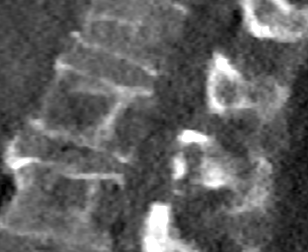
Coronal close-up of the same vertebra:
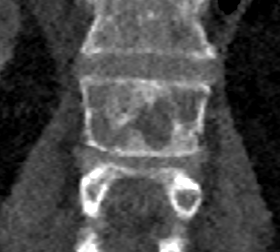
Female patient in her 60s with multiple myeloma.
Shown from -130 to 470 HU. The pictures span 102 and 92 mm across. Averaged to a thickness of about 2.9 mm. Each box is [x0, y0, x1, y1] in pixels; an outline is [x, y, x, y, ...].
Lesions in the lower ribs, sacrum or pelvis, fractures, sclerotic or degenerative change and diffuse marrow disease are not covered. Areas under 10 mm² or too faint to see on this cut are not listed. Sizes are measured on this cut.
Spine CT, one level in sagittal and coronal reformats, monoenergetic 80 keV image; low-dose, no contrast.
Region: thoracic and lumbar spine.
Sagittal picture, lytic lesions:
[{"label": "focal lytic lesion", "size": "22 mm", "location": "in 2 parts (size of the first), [50, 74, 114, 127] and [106, 107, 144, 153]"},
{"label": "focal lytic lesion", "size": "17 mm", "location": "in 2 parts (size of the first), [39, 177, 87, 211] and [91, 179, 117, 230]"}]
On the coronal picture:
[{"label": "focal lytic lesion", "size": "16 mm", "location": "in 4 parts (size of the first), [130, 100, 172, 148], [171, 89, 203, 128], [91, 111, 123, 145] and [88, 84, 111, 108]"}]